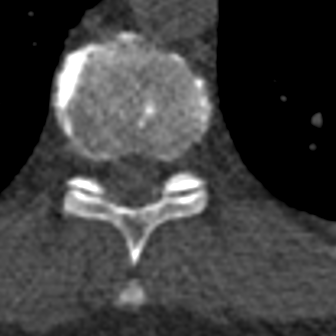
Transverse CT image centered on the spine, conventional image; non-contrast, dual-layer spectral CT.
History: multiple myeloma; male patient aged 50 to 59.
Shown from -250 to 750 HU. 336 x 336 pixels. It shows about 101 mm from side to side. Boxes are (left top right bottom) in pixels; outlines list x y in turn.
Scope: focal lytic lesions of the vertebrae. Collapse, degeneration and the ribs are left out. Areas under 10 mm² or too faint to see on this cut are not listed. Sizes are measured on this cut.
Thoracic spine.
Levels in the slice: T10 and T11.
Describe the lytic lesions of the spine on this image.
No focal lytic lesion is marked on this image.